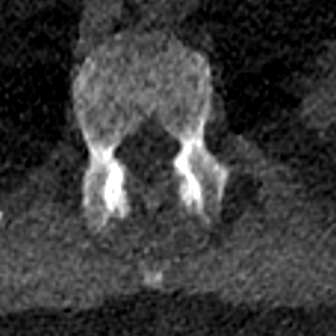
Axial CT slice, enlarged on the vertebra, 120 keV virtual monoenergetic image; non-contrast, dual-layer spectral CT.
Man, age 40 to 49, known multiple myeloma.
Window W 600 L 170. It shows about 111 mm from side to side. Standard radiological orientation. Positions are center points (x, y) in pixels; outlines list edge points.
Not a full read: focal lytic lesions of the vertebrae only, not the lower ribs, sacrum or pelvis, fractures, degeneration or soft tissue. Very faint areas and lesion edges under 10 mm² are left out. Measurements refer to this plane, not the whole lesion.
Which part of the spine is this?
Region: thoracic and lumbar spine.
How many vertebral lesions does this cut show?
No lytic lesion is recorded on this cut.